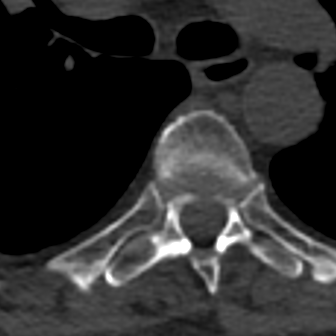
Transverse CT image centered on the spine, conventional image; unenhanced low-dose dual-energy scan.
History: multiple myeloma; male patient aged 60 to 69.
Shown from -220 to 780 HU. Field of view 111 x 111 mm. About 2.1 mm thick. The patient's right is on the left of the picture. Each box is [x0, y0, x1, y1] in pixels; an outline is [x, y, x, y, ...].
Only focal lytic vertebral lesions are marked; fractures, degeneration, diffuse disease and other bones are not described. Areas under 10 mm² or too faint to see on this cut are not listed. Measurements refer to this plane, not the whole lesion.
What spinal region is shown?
The slice lies in the thoracic spine.
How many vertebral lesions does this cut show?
One focal lytic lesion.
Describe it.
Focal lytic lesion, 1.4 x 0.6 cm, at [185, 116, 225, 136].